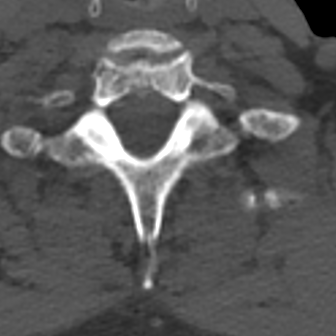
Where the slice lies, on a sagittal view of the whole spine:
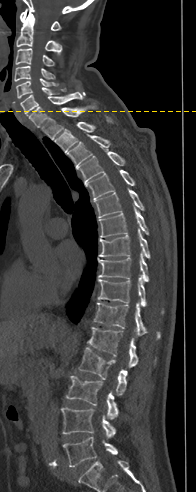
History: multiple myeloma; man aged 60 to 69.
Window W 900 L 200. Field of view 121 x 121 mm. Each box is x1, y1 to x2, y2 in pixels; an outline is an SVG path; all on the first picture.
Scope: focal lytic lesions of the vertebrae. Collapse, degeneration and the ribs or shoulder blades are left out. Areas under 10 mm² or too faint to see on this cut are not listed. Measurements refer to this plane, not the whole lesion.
Top picture: transverse CT image centered on the spine, 80 keV virtual monoenergetic image; unenhanced low-dose dual-energy scan.
Levels in the slice: C6, C7 and T1.
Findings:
No focal lytic lesion is marked on this image.